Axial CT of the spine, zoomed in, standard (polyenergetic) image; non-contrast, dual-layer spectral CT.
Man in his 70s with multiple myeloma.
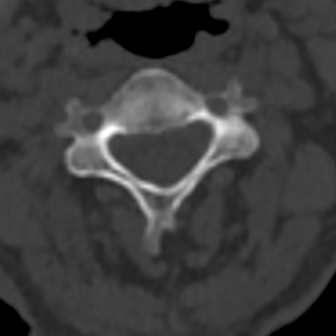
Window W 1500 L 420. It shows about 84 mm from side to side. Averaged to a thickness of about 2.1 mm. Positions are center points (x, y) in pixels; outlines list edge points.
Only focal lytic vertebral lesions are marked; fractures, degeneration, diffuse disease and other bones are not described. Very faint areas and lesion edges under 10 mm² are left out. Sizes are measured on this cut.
Cervical spine.
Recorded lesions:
No focal lytic lesion is marked on this image.